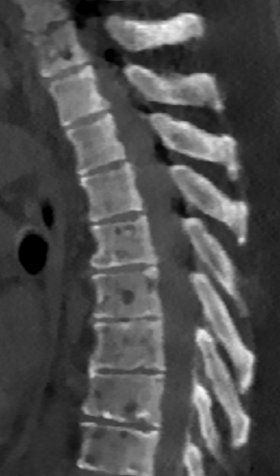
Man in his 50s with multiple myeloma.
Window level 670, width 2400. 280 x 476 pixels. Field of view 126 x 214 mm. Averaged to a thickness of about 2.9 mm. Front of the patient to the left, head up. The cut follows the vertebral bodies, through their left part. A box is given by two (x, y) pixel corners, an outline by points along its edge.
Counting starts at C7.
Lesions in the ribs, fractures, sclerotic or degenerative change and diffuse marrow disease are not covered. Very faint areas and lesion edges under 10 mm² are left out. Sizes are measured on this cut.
Spine CT, sagittal reformat, 40 keV virtual monoenergetic image; unenhanced low-dose dual-energy scan.
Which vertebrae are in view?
Levels shown: C7 to T9.
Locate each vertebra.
C7: (18, 0)-(65, 30); T1: (32, 13)-(204, 76); T2: (49, 64)-(219, 125); T3: (66, 113)-(237, 179); T4: (79, 163)-(247, 242); T5: (90, 216)-(244, 308); T6: (92, 268)-(254, 386); T7: (88, 321)-(249, 446); T8: (81, 371)-(221, 453); T9: (77, 423)-(204, 475)
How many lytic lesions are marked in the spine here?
Seven focal lytic lesions.
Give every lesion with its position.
- 7 x 6 mm focal lytic lesion, at (57, 46)-(71, 59).
- 5 x 3 mm focal lytic lesion, in 2 parts (size of the first), (116, 251)-(127, 257) and (125, 225)-(135, 230).
- 9 x 6 mm focal lytic lesion, at (117, 288)-(132, 304).
- 8 x 4 mm focal lytic lesion, at (140, 338)-(153, 352).
- 6 x 5 mm focal lytic lesion, at (125, 400)-(137, 412).
- 4 x 3 mm focal lytic lesion, at (86, 455)-(93, 463).
- 6 x 3 mm focal lytic lesion, at (93, 430)-(104, 437).